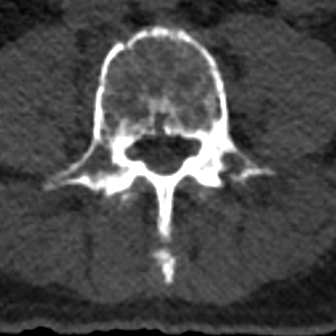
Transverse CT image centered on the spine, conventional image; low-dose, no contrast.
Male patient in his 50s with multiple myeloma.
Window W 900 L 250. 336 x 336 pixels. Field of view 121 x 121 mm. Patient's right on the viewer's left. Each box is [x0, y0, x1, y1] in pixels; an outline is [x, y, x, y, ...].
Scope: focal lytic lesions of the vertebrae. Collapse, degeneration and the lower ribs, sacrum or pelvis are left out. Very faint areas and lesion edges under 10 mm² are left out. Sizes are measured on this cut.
Region: lumbar spine.
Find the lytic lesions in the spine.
41 x 30 mm osteolytic lesion, in 2 parts (size of the first), outline [146, 39, 175, 44, 172, 74, 176, 78, 190, 71, 198, 74, 193, 87, 182, 89, 180, 95, 188, 103, 203, 103, 205, 128, 197, 125, 197, 117, 190, 108, 188, 124, 184, 125, 181, 114, 186, 106, 172, 102, 170, 91, 152, 96, 143, 84, 136, 96, 148, 109, 145, 117, 132, 120, 107, 103, 110, 95, 127, 97, 130, 93, 127, 89, 113, 91, 112, 62] and [155, 113, 168, 133].